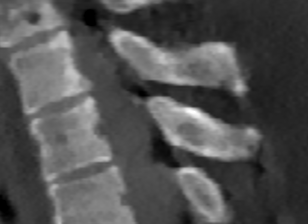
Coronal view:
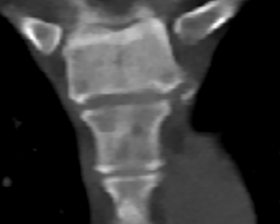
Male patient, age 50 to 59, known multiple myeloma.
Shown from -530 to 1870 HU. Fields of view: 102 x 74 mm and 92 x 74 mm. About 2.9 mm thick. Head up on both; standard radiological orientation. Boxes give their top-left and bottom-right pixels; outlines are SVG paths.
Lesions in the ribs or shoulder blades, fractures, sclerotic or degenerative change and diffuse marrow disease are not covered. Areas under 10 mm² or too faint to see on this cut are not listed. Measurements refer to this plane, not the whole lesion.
Sagittal and coronal CT close-ups of one vertebra, virtual monoenergetic reconstruction at 40 keV; unenhanced low-dose dual-energy scan.
Region: thoracic spine.
The pictures are centered on T3. Also in view: T1, T2 and T4.
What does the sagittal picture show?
- 0.6 x 0.4 cm osteolytic lesion, at x1=23 y1=11 x2=39 y2=23.
- 0.5 x 0.4 cm osteolytic lesion, at x1=54 y1=132 x2=66 y2=143.
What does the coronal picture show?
- 0.6 x 0.4 cm osteolytic lesion, at x1=116 y1=143 x2=129 y2=158.
- 0.4 x 0.3 cm osteolytic lesion, at x1=131 y1=125 x2=142 y2=135.
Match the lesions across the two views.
The lesion at x1=54 y1=132 x2=66 y2=143 (sagittal) is the one at x1=131 y1=125 x2=142 y2=135 (coronal): 4 mm front to back, 4 mm side to side, 4 mm tall.